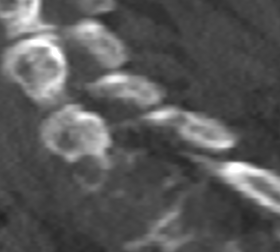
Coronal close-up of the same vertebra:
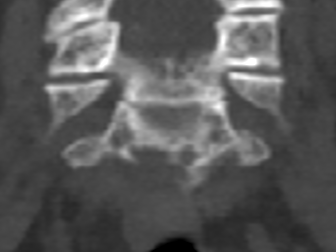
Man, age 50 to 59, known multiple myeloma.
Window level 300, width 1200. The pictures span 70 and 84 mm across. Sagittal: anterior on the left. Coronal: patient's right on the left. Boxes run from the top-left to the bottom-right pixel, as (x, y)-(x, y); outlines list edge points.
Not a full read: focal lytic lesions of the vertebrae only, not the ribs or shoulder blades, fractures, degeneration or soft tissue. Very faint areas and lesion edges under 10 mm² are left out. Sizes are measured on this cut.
Sagittal and coronal CT close-ups of one vertebra, 80 keV virtual monoenergetic image; unenhanced low-dose dual-energy scan.
Cervical and thoracic spine.
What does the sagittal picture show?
[{"label": "focal osteolytic lesion", "size": "0.5 x 0.4 cm", "location": "(54, 133)-(71, 149)"},
{"label": "focal osteolytic lesion", "size": "1.2 x 0.4 cm", "location": "seen as 4 separate areas, of which the first was measured, outline (181, 181) (200, 193) (187, 188) (169, 199) (152, 201) (152, 187) (169, 188), outline (84, 157) (91, 158) (95, 163) (95, 177) (90, 180) (82, 178) (70, 168) (71, 164), outline (129, 209) (140, 214) (146, 211) (146, 222) (136, 233) (132, 232) and (182, 205)-(197, 231)"}]
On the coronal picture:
[{"label": "focal osteolytic lesion", "size": "0.6 x 0.4 cm", "location": "(112, 128)-(132, 146)"},
{"label": "focal osteolytic lesion", "size": "1.7 x 0.9 cm", "location": "outline (141, 149) (164, 152) (171, 163) (176, 163) (178, 156) (186, 150) (191, 151) (193, 157) (185, 165) (184, 179) (177, 186) (167, 186) (143, 181) (128, 169) (128, 165) (135, 160) (134, 152)"}]
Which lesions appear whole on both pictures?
Sagittal (54, 133)-(71, 149) matches coronal (112, 128)-(132, 146).